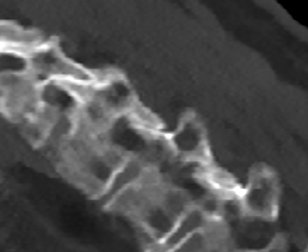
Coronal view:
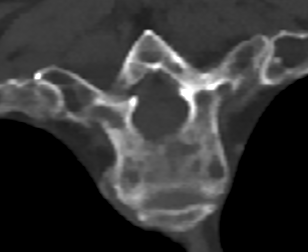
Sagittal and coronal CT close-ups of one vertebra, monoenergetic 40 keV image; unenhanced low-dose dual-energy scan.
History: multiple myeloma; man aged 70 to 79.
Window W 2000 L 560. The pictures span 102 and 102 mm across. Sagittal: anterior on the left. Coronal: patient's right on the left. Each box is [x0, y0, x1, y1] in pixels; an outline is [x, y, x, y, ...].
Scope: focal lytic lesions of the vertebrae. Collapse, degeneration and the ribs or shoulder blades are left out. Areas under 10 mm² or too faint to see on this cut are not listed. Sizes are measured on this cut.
Region: cervical and thoracic spine.
Centered on T2. Also in view: C7, T1, T3 and T4.
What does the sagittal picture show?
7 x 5 mm lytic lesion, at [92, 162, 108, 179]. 14 x 8 mm lytic lesion, outline [169, 192, 179, 195, 182, 209, 169, 215, 170, 227, 167, 231, 160, 231, 148, 222, 147, 216, 157, 209, 160, 209, 164, 215, 169, 214, 171, 210, 166, 205, 168, 202, 166, 195].
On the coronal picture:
Lytic lesion, 7 x 3 mm, at [177, 144, 199, 154]. 6 x 5 mm lytic lesion, at [209, 161, 223, 178].
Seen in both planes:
Sagittal [92, 162, 108, 179] matches coronal [209, 161, 223, 178].